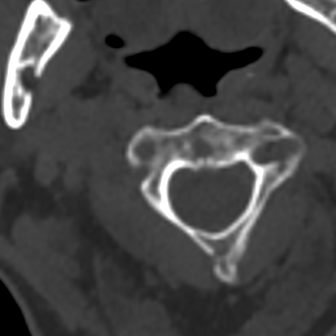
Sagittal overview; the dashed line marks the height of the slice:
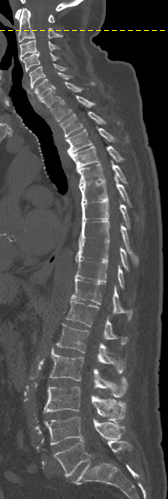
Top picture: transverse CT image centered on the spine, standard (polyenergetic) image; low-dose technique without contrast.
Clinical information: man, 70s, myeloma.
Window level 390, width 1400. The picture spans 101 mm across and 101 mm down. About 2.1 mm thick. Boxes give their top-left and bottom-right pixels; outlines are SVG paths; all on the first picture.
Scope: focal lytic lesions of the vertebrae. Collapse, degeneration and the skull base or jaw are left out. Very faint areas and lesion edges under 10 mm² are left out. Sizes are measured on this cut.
Level: C2.
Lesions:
| Finding | Size | Location |
|---|---|---|
| focal lytic lesion | 6 by 5 mm | x1=136 y1=142 x2=154 y2=157 |
| focal lytic lesion | 10 by 6 mm | outline M198 126H201L198 137L212 149V152L204 157H196L191 146V133Z |